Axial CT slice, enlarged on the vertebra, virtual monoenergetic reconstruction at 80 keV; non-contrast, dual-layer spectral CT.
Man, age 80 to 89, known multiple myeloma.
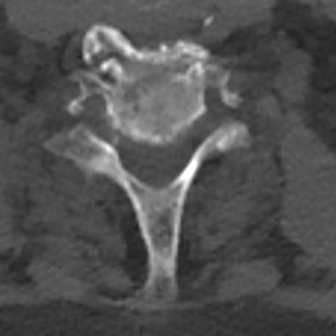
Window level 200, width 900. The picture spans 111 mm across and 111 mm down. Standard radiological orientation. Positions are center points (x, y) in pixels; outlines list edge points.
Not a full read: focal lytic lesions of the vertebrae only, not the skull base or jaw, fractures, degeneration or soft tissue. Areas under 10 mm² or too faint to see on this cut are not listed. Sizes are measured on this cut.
The slice lies in the cervical spine.
Levels in the slice: C5, C6 and C7.
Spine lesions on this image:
No lytic lesion was outlined on this cut.